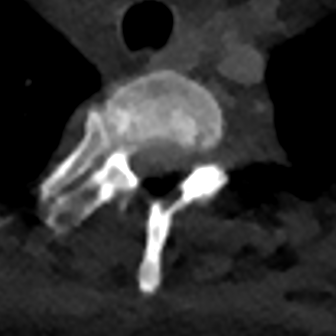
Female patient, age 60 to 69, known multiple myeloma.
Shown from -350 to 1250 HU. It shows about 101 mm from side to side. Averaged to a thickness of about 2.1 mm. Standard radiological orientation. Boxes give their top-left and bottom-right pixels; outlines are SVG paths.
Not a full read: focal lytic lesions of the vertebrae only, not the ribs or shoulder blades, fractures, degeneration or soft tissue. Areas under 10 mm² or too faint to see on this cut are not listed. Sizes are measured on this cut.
Transverse CT image centered on the spine, monoenergetic 40 keV image; low-dose, no contrast.
Thoracic spine.
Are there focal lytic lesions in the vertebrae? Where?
5 x 3 mm focal lytic lesion, at x1=195 y1=132 x2=204 y2=147.
In all, one focal lytic lesion on this image.